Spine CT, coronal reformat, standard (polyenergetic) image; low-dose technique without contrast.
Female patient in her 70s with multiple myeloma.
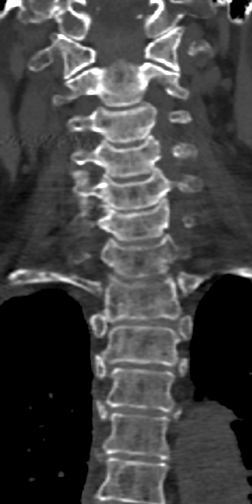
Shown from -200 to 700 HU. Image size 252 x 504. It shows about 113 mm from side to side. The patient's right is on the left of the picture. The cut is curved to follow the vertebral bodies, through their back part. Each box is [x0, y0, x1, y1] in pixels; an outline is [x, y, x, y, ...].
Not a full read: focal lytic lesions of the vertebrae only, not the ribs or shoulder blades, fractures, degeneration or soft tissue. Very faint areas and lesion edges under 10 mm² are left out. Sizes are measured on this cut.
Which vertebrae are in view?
The image shows C1 to T5.
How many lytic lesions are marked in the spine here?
Three focal lytic lesions.
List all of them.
Focal lytic lesion, 8 by 4 mm, at [109, 297, 117, 313].
Focal lytic lesion, 6 by 5 mm, at [135, 434, 147, 445].
Focal lytic lesion, 7 by 6 mm, at [120, 473, 133, 487].